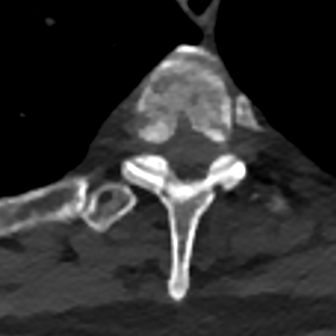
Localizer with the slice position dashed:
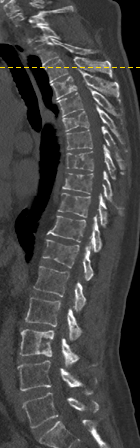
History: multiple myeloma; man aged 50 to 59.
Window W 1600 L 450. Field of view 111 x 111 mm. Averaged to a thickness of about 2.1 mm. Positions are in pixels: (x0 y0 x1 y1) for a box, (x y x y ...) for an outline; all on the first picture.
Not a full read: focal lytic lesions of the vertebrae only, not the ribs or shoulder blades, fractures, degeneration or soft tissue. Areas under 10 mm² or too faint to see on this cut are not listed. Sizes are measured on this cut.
First image: axial CT of the spine, zoomed in, 40 keV virtual monoenergetic image; low-dose technique without contrast.
The slice cuts parts of T3 and T4.
T3 lies at (121 61 244 298).
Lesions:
5 x 4 mm focal osteolytic lesion, at (136 114 149 128). Focal osteolytic lesion, 10 x 5 mm, at (154 76 182 92).
Total: two focal osteolytic lesions. The largest measures 10 x 5 mm.